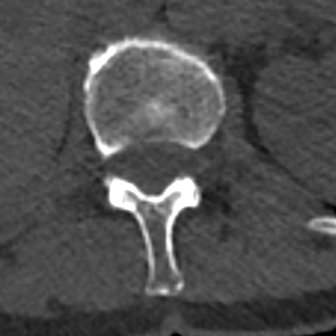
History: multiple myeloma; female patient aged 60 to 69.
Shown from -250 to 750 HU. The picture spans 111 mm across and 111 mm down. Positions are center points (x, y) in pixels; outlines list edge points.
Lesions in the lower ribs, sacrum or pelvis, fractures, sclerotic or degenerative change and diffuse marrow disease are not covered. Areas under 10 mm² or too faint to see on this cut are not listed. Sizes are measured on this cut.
Axial CT slice, enlarged on the vertebra, standard (polyenergetic) image; non-contrast, dual-layer spectral CT.
Region: lumbar spine.
Level: L1.
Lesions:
No lytic lesion was outlined on this cut.